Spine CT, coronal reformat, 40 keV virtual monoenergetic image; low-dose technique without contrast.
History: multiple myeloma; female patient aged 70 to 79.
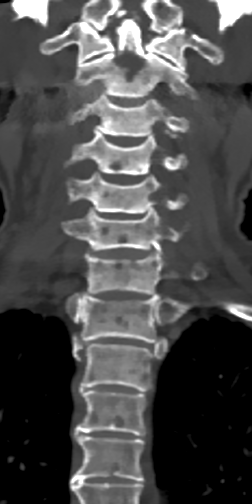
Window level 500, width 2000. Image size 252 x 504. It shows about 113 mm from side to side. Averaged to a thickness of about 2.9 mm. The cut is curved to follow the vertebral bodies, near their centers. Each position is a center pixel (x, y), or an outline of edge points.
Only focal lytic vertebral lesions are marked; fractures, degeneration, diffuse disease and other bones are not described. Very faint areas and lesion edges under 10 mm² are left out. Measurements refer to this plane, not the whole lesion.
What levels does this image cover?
Levels shown: C1 to T5.
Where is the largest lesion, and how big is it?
Lytic lesion, 1.5 x 1.2 cm, outline (124, 49) (143, 60) (143, 66) (132, 76) (130, 81) (126, 80) (126, 69) (117, 65) (113, 60) (114, 57).
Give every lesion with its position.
Lytic lesion, 1.5 x 1.2 cm, outline (124, 49) (143, 60) (143, 66) (132, 76) (130, 81) (126, 80) (126, 69) (117, 65) (113, 60) (114, 57).
Lytic lesion, 0.4 x 0.3 cm, at center (115, 166).
Lytic lesion, 0.4 x 0.3 cm, at center (122, 238).
Lytic lesion, 0.7 x 0.5 cm, at center (99, 308).
Lytic lesion, 0.5 x 0.3 cm, at center (93, 417).
Lytic lesion, 0.6 x 0.4 cm, at center (117, 421).
Lytic lesion, 0.6 x 0.4 cm, at center (114, 467).